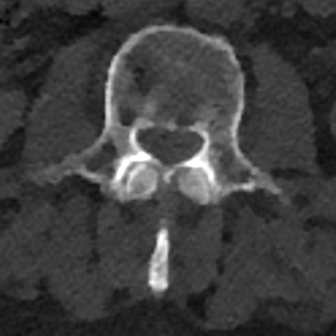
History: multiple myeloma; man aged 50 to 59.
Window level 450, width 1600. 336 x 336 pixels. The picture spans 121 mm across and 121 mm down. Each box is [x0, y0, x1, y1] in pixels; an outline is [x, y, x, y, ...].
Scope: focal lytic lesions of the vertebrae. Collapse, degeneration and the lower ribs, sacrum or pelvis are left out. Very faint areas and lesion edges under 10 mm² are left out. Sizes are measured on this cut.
Transverse CT image centered on the spine, 40 keV virtual monoenergetic image; non-contrast, dual-layer spectral CT.
The slice lies in the lumbar spine.
The slice cuts parts of L2 and L3.
L3 lies at [46, 26, 281, 198].
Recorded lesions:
Osteolytic lesion, 12 by 5 mm, outline [106, 143, 110, 143, 114, 147, 115, 154, 106, 163, 92, 170, 89, 167, 92, 159].
Osteolytic lesion, 7 by 4 mm, at [122, 108, 134, 125].
Osteolytic lesion, 11 by 6 mm, at [133, 67, 150, 95].